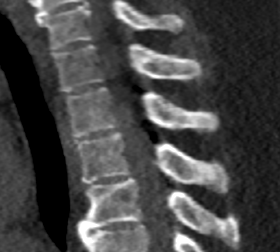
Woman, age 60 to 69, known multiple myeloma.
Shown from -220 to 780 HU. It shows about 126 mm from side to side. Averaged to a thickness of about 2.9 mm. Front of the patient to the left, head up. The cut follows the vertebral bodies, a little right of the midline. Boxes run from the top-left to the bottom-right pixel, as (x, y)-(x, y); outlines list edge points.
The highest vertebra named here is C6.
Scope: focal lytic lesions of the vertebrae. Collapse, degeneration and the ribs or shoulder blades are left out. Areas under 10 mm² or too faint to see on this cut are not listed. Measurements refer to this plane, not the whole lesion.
Sagittal reconstruction of a spine CT, standard (polyenergetic) image; non-contrast, dual-layer spectral CT.
The image shows C6 to T5.
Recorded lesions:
Focal osteolytic lesion, 10 x 4 mm, at (76, 15)-(90, 33). 6 x 4 mm focal osteolytic lesion, at (121, 190)-(129, 201).
Summary: two focal osteolytic lesions. Largest: 10 x 4 mm.